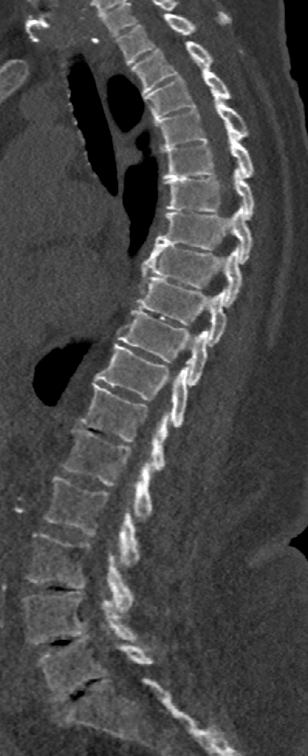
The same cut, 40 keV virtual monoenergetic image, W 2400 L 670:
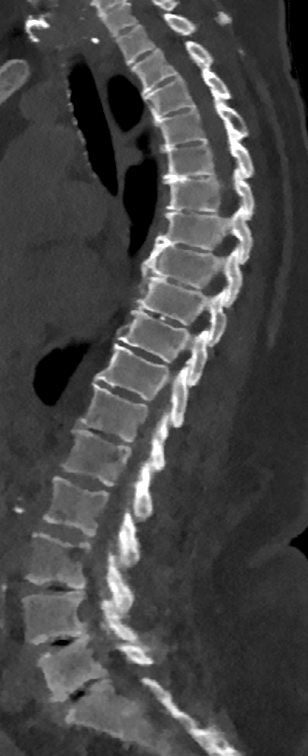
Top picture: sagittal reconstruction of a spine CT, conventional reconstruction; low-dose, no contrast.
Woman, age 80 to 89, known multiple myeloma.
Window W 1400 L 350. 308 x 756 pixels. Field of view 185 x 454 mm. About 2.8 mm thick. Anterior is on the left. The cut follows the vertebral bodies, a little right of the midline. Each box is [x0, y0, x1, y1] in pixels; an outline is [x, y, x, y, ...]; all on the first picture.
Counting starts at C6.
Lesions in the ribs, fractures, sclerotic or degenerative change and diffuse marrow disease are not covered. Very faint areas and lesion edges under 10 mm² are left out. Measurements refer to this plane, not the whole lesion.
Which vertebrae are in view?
Levels shown: C6 to L5.
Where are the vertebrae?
C6: [90, 0, 126, 15]; C7: [102, 0, 177, 36]; T1: [116, 12, 230, 64]; T2: [132, 42, 212, 93]; T3: [144, 68, 230, 120]; T4: [155, 95, 247, 147]; T5: [164, 129, 253, 178]; T6: [166, 168, 254, 218]; T7: [156, 206, 251, 263]; T8: [142, 243, 240, 306]; T9: [138, 277, 225, 346]; T10: [119, 310, 206, 385]; T11: [95, 345, 188, 426]; T12: [81, 384, 169, 469]; L1: [62, 430, 152, 518]; L2: [45, 478, 138, 565]; L3: [26, 534, 134, 612]; L4: [23, 591, 136, 643]; L5: [39, 636, 151, 699]
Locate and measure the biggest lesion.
Focal osteolytic lesion, 12 by 9 mm, at [65, 547, 84, 562].
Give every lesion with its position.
Focal osteolytic lesion, 9 by 4 mm, at [232, 117, 240, 128].
Focal osteolytic lesion, 5 by 4 mm, at [208, 197, 215, 203].
Focal osteolytic lesion, 12 by 9 mm, at [65, 547, 84, 562].